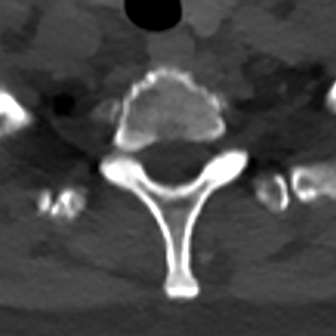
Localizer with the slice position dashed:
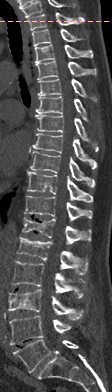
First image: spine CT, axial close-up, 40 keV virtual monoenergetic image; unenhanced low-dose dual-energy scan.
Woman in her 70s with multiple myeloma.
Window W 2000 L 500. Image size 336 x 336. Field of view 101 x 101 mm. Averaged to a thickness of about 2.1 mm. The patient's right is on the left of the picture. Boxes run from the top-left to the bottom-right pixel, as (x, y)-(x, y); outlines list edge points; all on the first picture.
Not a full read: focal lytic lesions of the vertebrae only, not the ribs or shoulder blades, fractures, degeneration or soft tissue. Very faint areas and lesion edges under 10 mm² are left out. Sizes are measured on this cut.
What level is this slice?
Levels in the slice: T1 and T2.
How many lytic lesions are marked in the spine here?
One focal lytic lesion.
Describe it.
- Focal lytic lesion, 8 x 3 mm, at (136, 90)-(158, 107).